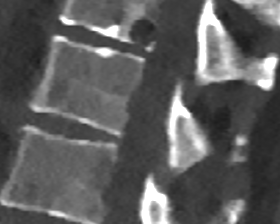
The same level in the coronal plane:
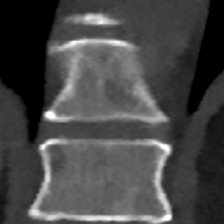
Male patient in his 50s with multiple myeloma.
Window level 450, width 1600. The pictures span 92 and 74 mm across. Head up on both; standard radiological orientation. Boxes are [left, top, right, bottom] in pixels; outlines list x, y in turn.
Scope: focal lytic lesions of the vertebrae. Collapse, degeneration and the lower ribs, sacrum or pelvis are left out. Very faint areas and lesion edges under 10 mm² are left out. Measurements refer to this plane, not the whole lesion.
Two enlarged CT reformats of a vertebra, sagittal then coronal, virtual monoenergetic reconstruction at 40 keV; non-contrast, dual-layer spectral CT.
Thoracic and lumbar spine.
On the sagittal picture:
Focal osteolytic lesion, 10 x 8 mm, at [129, 18, 155, 46]. 7 x 5 mm focal osteolytic lesion, at [51, 81, 67, 97]. 5 x 3 mm focal osteolytic lesion, at [24, 184, 35, 197].
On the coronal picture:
10 x 5 mm focal osteolytic lesion, at [106, 80, 129, 102].
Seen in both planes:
The lesion at [51, 81, 67, 97] (sagittal) is the one at [106, 80, 129, 102] (coronal): 5 mm front to back, 8 mm side to side, 7 mm tall.